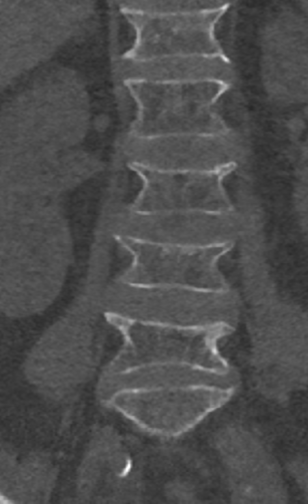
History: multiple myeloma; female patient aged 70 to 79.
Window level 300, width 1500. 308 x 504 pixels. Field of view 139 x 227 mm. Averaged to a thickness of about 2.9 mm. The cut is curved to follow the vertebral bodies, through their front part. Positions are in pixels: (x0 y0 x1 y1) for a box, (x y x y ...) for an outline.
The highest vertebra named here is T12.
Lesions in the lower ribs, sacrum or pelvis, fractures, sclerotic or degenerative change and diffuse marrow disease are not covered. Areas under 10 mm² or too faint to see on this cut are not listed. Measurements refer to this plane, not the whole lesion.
Spine CT, coronal reformat, conventional image; non-contrast, dual-layer spectral CT.
Vertebrae in view: T12 to L5.
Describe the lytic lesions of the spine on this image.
- 11 x 6 mm focal osteolytic lesion, at (145 99 159 120).
- 7 x 4 mm focal osteolytic lesion, at (173 174 187 182).
- 16 x 11 mm focal osteolytic lesion, at (189 178 215 207).